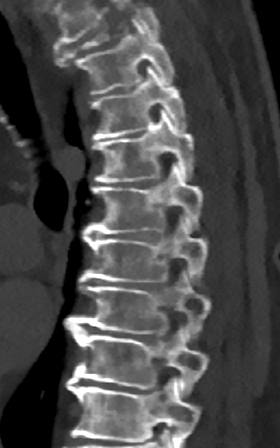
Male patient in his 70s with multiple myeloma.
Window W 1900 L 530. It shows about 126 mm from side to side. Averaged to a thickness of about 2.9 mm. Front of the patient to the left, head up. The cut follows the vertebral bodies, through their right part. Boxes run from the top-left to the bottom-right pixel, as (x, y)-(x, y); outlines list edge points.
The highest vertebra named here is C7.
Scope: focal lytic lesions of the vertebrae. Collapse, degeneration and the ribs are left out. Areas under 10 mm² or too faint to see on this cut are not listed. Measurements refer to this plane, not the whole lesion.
Sagittal CT reformat of the spine, monoenergetic 40 keV image; unenhanced low-dose dual-energy scan.
The image shows C7 to T11.
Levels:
C7: (33, 0)-(50, 10)
T1: (51, 0)-(130, 46)
T2: (55, 7)-(158, 65)
T3: (77, 21)-(174, 93)
T4: (92, 68)-(187, 139)
T5: (94, 111)-(193, 182)
T6: (84, 165)-(202, 233)
T7: (85, 222)-(206, 282)
T8: (68, 277)-(210, 338)
T9: (68, 323)-(206, 393)
T10: (68, 379)-(200, 447)
T11: (80, 431)-(171, 447)
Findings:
10 x 6 mm focal osteolytic lesion, at (125, 145)-(138, 165).
In all, one focal osteolytic lesion on this image.